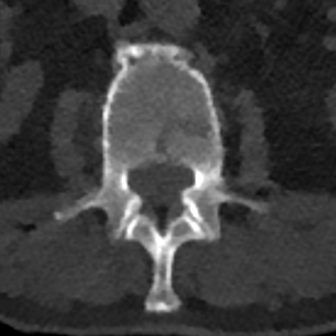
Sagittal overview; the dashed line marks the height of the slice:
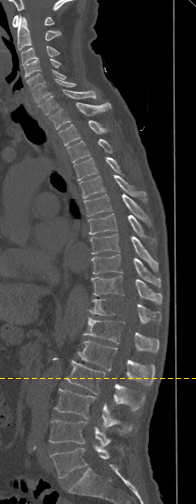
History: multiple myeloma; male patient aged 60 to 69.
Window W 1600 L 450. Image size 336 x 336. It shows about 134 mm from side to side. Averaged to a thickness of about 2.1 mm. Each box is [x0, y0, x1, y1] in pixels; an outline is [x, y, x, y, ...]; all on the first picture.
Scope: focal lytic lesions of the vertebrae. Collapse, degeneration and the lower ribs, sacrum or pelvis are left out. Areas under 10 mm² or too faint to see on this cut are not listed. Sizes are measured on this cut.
Top picture: axial CT of the spine, zoomed in, 40 keV virtual monoenergetic image; low-dose, no contrast.
The slice cuts parts of L1 and L2.
L2 lies at [55, 44, 257, 238].
Lesions:
- Focal lytic lesion, 17 x 11 mm, at [169, 112, 209, 138].